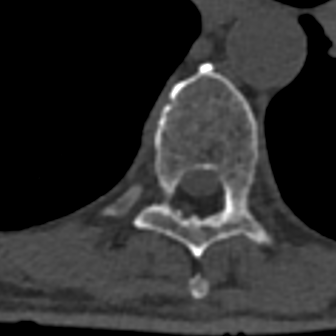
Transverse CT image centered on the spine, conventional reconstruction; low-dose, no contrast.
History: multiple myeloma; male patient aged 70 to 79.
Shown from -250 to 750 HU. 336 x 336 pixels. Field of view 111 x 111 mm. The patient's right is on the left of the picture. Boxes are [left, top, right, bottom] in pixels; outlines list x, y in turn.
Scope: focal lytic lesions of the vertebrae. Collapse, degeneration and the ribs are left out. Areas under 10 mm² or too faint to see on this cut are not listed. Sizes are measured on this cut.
Region: thoracic spine.
The vertebra's cross-section is at [135, 64, 268, 254].
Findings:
No lytic lesion was outlined on this cut.